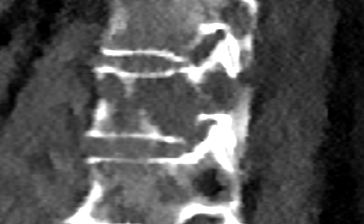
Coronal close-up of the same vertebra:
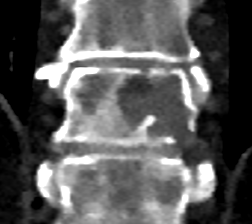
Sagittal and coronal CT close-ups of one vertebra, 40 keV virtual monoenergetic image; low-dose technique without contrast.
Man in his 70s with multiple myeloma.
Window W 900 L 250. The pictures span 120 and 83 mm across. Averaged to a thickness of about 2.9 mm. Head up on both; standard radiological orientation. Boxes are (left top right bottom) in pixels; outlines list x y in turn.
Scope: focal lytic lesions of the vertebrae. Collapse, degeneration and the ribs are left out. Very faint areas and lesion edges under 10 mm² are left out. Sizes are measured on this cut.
Thoracic spine.
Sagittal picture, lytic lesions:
42 x 22 mm focal osteolytic lesion, outline (216 71 222 71 229 82 226 107 200 111 194 117 194 134 190 137 164 134 151 124 142 108 124 129 118 129 112 120 115 109 106 94 107 73 116 76 125 96 130 97 137 78 167 78 179 73 198 89).
10 x 8 mm focal osteolytic lesion, at (195 169 220 198).
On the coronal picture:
12 x 5 mm focal osteolytic lesion, at (99 12 113 49).
11 x 6 mm focal osteolytic lesion, at (77 77 101 109).
29 x 22 mm focal osteolytic lesion, outline (144 74 153 86 171 74 178 78 178 96 187 111 189 138 179 141 170 134 151 136 147 129 155 121 152 114 146 115 138 126 129 126 118 105 117 89 132 76).
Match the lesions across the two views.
The lesion at (106 71 229 137) (sagittal) is the one at (117 74 190 141) (coronal): 41 mm front to back, 24 mm side to side, 22 mm tall.